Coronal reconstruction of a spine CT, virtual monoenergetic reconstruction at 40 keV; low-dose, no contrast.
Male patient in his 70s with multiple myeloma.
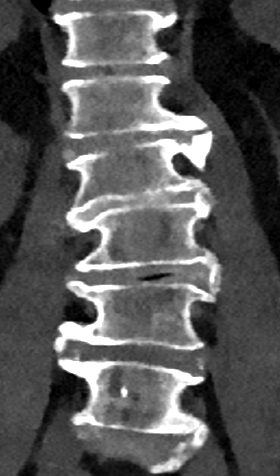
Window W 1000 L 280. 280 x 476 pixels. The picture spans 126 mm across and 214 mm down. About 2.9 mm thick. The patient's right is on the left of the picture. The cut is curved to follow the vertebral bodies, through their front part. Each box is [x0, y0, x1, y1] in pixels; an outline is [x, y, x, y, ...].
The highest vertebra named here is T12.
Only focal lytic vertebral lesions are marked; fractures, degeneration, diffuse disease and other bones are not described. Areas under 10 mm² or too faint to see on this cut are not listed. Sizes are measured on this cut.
Levels shown: T12 to L5.
Findings:
[{"label": "focal osteolytic lesion", "size": "9 mm", "location": "[108, 244, 124, 259]"},
{"label": "focal osteolytic lesion", "size": "12 mm", "location": "[109, 369, 120, 396]"},
{"label": "focal osteolytic lesion", "size": "5 mm", "location": "[122, 408, 128, 418]"}]